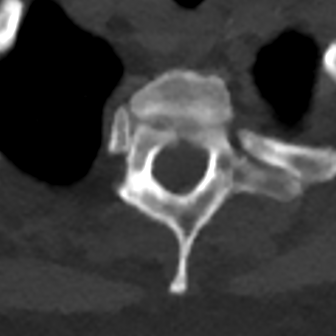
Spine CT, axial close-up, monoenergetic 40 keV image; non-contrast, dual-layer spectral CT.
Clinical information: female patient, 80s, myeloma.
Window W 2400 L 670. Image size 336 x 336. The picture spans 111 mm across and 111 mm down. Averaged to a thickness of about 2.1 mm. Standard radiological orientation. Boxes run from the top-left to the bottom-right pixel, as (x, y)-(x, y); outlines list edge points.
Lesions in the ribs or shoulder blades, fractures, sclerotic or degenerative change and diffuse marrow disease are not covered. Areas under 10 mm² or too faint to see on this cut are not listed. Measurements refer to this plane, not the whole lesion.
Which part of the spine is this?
Region: thoracic spine.
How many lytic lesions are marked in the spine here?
One focal lytic lesion.
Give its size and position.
- 5 x 3 mm focal lytic lesion, at (233, 168)-(243, 181).